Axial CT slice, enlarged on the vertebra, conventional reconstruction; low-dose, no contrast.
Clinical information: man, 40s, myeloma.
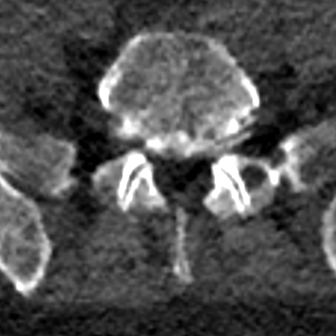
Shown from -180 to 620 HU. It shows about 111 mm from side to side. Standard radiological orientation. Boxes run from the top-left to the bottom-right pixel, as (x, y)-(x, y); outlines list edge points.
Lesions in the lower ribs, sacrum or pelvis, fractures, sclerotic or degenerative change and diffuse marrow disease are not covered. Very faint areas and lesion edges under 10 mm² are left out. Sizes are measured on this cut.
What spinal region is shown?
Region: lumbar spine.
This is L5.
L5 lies at (96, 31)-(258, 280).
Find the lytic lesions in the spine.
11 x 7 mm focal lytic lesion, outline (185, 102) (191, 112) (199, 115) (193, 123) (194, 135) (189, 135) (186, 130) (176, 127).